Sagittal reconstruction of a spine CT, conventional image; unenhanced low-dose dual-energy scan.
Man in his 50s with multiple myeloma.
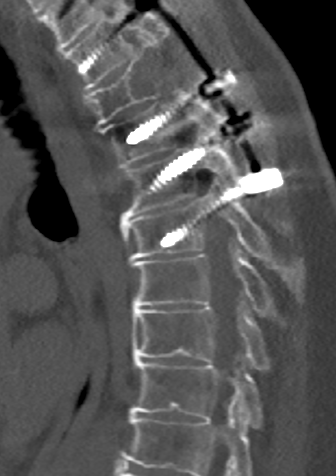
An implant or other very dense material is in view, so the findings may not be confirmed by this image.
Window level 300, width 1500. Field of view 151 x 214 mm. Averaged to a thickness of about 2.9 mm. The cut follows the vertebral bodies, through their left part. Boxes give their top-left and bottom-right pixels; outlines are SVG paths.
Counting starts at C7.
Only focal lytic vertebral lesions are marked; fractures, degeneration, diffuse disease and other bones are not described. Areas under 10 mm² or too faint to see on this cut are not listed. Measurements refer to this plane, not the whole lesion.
Levels shown: C7 to T10.
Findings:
- Lytic lesion, 5 x 4 mm, at x1=64 y1=21 x2=73 y2=30.
- Lytic lesion, 14 x 10 mm, seen as 2 separate areas, of which the first was measured, x1=130 y1=69 x2=153 y2=98 and x1=100 y1=88 x2=127 y2=115.
- Lytic lesion, 8 x 5 mm, at x1=150 y1=281 x2=162 y2=297.